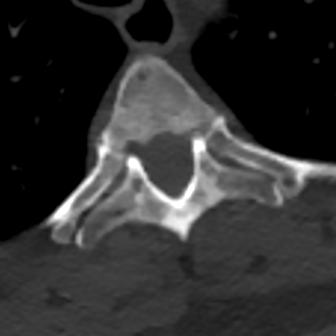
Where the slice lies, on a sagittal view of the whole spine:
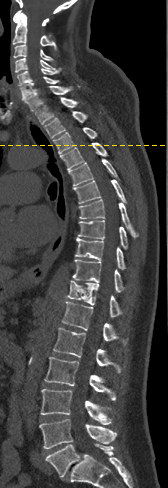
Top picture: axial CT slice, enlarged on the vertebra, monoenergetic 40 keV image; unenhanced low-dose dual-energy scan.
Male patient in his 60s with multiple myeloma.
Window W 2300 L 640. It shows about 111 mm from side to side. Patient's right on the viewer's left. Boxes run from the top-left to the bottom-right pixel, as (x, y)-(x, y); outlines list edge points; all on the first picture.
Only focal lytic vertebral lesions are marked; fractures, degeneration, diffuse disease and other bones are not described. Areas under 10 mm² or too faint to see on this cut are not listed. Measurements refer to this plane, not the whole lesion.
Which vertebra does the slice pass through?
The slice cuts parts of T3 and T4.
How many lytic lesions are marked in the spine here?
No lytic lesion is recorded on this cut.